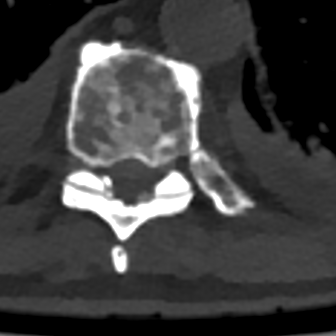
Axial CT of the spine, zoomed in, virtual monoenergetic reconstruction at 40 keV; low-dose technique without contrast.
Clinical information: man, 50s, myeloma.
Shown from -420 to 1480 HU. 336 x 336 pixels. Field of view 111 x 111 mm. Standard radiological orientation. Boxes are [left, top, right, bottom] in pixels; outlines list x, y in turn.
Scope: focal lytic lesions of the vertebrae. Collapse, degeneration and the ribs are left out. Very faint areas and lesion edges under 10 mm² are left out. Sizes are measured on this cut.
Region: thoracic spine.
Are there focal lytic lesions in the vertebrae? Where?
[{"label": "focal osteolytic lesion", "size": "22 x 11 mm", "location": "in 3 parts (size of the first), [73, 90, 108, 155], outline [134, 58, 145, 58, 143, 65, 145, 72, 156, 72, 162, 67, 169, 71, 169, 78, 158, 84, 159, 91, 156, 91, 145, 80, 136, 80, 133, 83, 133, 94, 127, 94, 124, 91, 115, 74, 124, 64, 131, 63] and outline [175, 92, 183, 96, 178, 104, 180, 125, 166, 132, 162, 129, 161, 123, 168, 121, 172, 114, 170, 96]"}]